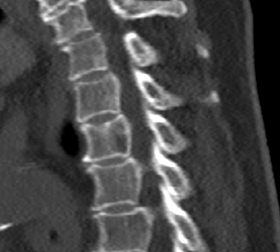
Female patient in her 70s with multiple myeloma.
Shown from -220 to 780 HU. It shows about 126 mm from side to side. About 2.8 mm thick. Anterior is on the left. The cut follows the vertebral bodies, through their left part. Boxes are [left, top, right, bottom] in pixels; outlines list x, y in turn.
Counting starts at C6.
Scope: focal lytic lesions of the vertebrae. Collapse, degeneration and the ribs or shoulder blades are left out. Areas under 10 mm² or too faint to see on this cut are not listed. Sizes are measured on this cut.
Sagittal CT reformat of the spine, virtual monoenergetic reconstruction at 80 keV; low-dose technique without contrast.
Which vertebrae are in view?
Levels shown: C6 to T5.
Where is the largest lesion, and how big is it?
Focal osteolytic lesion, 0.8 x 0.4 cm, at [116, 136, 124, 151].
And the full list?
Focal osteolytic lesion, 0.6 x 0.3 cm, at [146, 85, 157, 95].
Focal osteolytic lesion, 0.8 x 0.4 cm, at [116, 136, 124, 151].